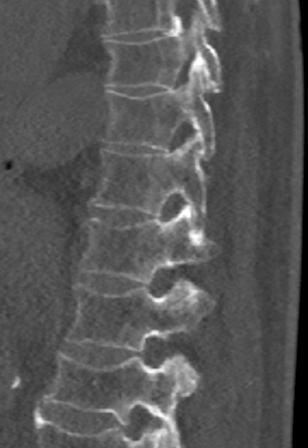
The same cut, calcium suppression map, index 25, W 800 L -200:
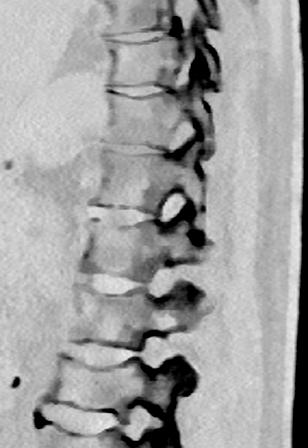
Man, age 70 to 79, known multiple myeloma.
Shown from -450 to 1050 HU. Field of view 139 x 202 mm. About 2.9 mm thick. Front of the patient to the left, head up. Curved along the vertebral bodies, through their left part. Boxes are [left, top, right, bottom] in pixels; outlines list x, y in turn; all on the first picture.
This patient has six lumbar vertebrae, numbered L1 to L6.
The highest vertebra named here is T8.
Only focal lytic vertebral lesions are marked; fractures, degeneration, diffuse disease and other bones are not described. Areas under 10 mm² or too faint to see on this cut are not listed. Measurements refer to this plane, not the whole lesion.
Top picture: sagittal CT reformat of the spine, standard (polyenergetic) image; low-dose technique without contrast.
The image shows T8 to L3.
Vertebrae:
T8: [97, 0, 223, 36]
T9: [104, 14, 222, 92]
T10: [104, 64, 214, 156]
T11: [91, 136, 205, 231]
T12: [78, 206, 212, 282]
L1: [65, 279, 214, 395]
L2: [43, 353, 187, 447]
L3: [35, 414, 162, 447]
Lesions:
Lytic lesion, 10 x 7 mm, at [161, 109, 180, 127]. 11 x 9 mm lytic lesion, at [101, 317, 122, 340]. Lytic lesion, 9 x 6 mm, at [154, 315, 173, 327]. Lytic lesion, 11 x 6 mm, at [100, 373, 122, 387]. Lytic lesion, partly shown, at [61, 440, 92, 447].
Summary: five lytic lesions.